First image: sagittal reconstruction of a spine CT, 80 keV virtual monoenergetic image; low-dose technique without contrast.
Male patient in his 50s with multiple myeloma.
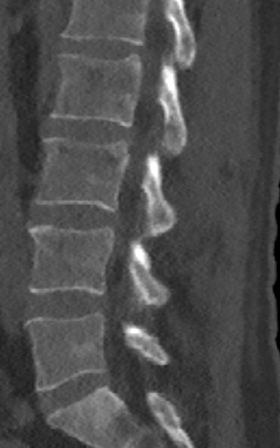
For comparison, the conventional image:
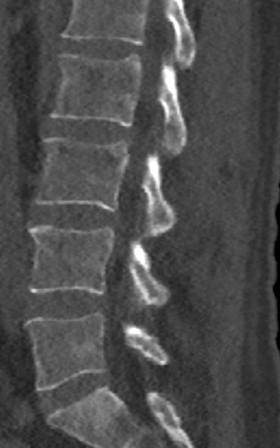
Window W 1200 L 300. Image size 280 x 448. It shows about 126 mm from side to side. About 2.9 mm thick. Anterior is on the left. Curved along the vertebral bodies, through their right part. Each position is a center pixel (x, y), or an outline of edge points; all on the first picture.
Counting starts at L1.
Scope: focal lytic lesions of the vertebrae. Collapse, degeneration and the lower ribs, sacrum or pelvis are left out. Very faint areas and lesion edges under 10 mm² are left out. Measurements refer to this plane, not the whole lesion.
Levels shown: L1 to L5.
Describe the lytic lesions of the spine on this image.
- 1.3 x 0.8 cm focal lytic lesion, at center (93, 80).
- 0.4 x 0.3 cm focal lytic lesion, at center (62, 149).